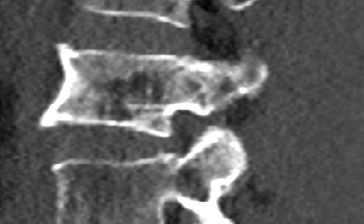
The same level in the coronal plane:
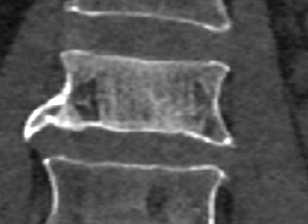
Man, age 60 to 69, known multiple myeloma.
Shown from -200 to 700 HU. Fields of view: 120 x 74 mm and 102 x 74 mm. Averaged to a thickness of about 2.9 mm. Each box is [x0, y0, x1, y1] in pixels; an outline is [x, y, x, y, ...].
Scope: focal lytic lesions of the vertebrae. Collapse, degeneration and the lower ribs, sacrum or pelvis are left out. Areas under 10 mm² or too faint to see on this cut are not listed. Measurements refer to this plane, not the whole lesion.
Sagittal and coronal CT close-ups of one vertebra, conventional reconstruction; low-dose, no contrast.
Region: lumbar spine.
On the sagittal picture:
[{"label": "focal osteolytic lesion", "size": "2.1 x 1.4 cm", "location": "outline [136, 71, 143, 71, 149, 76, 157, 76, 163, 86, 160, 101, 152, 102, 152, 86, 148, 84, 143, 98, 128, 91, 125, 92, 121, 104, 130, 112, 129, 118, 117, 119, 106, 114, 114, 99, 105, 85, 114, 79, 129, 82]"}]
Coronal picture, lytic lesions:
[{"label": "focal osteolytic lesion", "size": "1.4 x 0.9 cm", "location": "[70, 79, 98, 120]"},
{"label": "focal osteolytic lesion", "size": "0.6 x 0.4 cm", "location": "[203, 118, 215, 135]"},
{"label": "focal osteolytic lesion", "size": "0.9 x 0.6 cm", "location": "[147, 187, 166, 214]"}]
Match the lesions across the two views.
The lesion at [105, 71, 163, 119] (sagittal) is the one at [70, 79, 98, 120] (coronal): 19 mm front to back, 9 mm side to side, 16 mm tall.